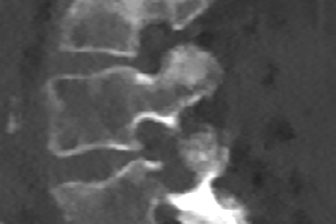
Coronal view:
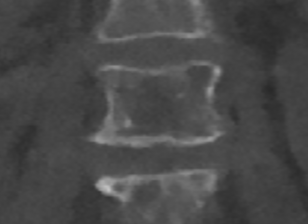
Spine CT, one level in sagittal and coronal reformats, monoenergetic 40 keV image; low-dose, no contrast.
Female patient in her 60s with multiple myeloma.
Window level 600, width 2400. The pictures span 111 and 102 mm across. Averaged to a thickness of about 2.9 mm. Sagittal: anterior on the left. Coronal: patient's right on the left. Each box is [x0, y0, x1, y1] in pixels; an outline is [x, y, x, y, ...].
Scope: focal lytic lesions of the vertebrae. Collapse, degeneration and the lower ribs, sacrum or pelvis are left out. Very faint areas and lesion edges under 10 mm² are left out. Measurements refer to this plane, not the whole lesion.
The pictures show the lumbar spine.
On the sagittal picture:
0.7 x 0.5 cm focal osteolytic lesion, at [72, 24, 86, 44]. 3.0 x 2.0 cm focal osteolytic lesion, in 2 parts (size of the first), outline [58, 79, 85, 82, 88, 85, 86, 92, 90, 95, 100, 93, 103, 81, 111, 79, 131, 116, 125, 125, 127, 139, 120, 141, 117, 133, 101, 126, 98, 127, 97, 139, 86, 139, 88, 131, 77, 119, 62, 115, 63, 102, 54, 88] and [60, 137, 77, 149]. Focal osteolytic lesion, 2.0 x 1.2 cm, outline [123, 179, 134, 184, 156, 181, 157, 185, 153, 192, 147, 194, 148, 207, 144, 214, 133, 206, 124, 212, 105, 212, 103, 202, 107, 190, 118, 188, 119, 182].
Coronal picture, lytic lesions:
Focal osteolytic lesion, 3.5 x 2.3 cm, outline [203, 65, 209, 67, 213, 76, 204, 89, 204, 101, 193, 105, 186, 117, 203, 124, 209, 135, 193, 135, 186, 130, 167, 130, 160, 135, 131, 135, 126, 131, 135, 125, 117, 100, 119, 86, 132, 89, 138, 80, 148, 76, 166, 76, 181, 83, 187, 80, 188, 68]. Focal osteolytic lesion, 1.4 x 1.1 cm, outline [153, 180, 160, 184, 160, 193, 153, 202, 158, 206, 165, 204, 168, 213, 165, 218, 156, 217, 149, 206, 132, 206, 135, 187].